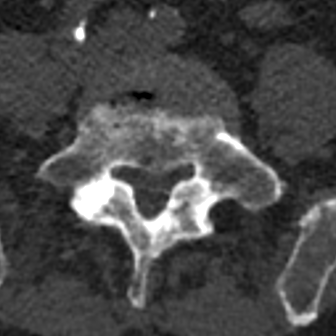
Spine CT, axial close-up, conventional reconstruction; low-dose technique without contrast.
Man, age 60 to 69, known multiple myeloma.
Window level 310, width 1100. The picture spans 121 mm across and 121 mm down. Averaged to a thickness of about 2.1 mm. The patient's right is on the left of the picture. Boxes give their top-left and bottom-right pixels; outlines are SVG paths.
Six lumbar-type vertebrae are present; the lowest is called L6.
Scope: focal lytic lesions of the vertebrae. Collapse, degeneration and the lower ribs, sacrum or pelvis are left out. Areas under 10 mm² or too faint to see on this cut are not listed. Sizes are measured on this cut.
Region: lumbar spine.
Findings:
No focal lytic lesion is marked on this image.